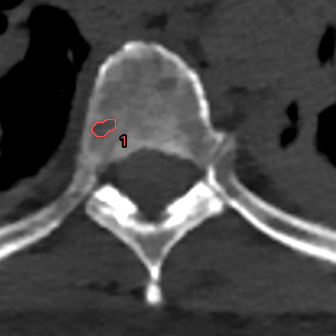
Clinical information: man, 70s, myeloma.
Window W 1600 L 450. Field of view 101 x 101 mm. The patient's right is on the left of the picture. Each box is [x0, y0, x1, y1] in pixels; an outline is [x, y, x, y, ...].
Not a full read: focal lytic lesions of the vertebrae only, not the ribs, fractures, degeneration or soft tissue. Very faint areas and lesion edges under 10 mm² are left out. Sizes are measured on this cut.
Axial CT of the spine, zoomed in, monoenergetic 40 keV image; non-contrast, dual-layer spectral CT.
The slice lies in the thoracic spine.
The slice cuts parts of T7 and T8.
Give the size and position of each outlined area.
1. 7 x 4 mm focal osteolytic lesion, at [92, 120, 114, 135].